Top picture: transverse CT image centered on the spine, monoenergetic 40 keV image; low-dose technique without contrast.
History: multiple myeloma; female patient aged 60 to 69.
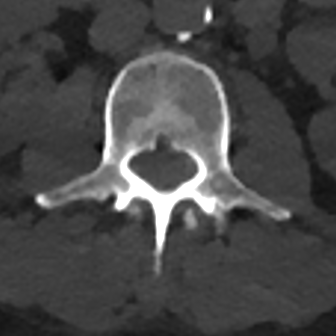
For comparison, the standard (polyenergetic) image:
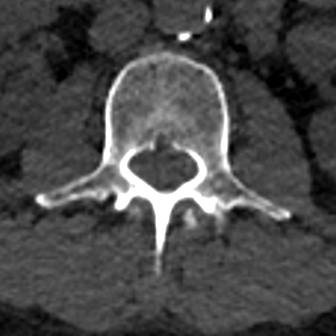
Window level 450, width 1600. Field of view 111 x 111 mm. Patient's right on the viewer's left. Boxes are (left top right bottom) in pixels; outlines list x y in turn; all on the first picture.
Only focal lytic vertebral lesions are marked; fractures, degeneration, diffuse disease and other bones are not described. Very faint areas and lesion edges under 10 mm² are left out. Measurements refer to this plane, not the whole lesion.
The slice lies in the lumbar spine.
Vertebra: (38 52 288 252).
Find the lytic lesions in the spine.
No focal lytic lesion is marked on this image.